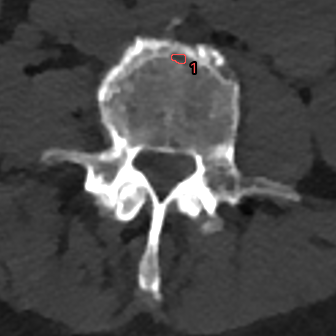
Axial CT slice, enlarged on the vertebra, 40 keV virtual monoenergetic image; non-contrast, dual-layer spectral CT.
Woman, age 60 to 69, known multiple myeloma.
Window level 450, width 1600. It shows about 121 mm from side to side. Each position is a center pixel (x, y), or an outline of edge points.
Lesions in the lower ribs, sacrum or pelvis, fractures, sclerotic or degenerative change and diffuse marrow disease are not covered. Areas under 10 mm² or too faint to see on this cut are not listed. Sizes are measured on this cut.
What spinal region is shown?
The slice lies in the lumbar spine.
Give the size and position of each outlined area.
1. Focal osteolytic lesion, 5 x 3 mm, at center (178, 58).